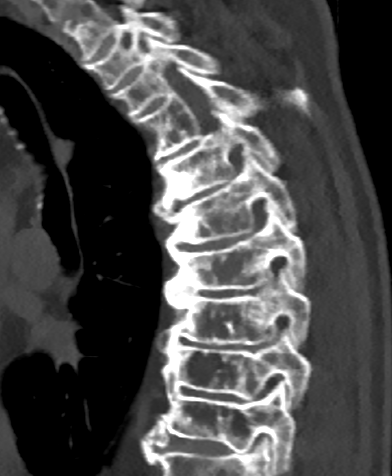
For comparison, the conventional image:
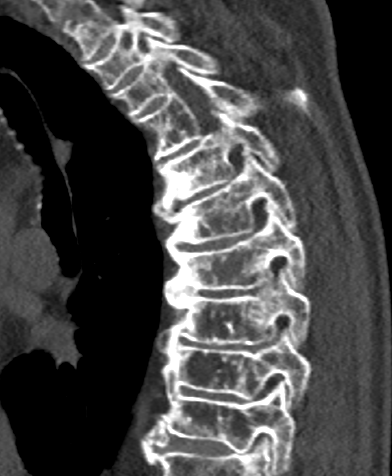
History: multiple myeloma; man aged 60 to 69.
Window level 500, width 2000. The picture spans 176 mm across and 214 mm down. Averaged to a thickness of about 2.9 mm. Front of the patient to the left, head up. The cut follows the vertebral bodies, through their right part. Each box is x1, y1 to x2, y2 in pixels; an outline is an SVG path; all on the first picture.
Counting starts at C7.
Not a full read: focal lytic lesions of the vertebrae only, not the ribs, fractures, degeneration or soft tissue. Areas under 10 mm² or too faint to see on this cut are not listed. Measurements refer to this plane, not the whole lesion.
First image: spine CT, sagittal reformat, virtual monoenergetic reconstruction at 40 keV; non-contrast, dual-layer spectral CT.
The image shows C7 to T11.
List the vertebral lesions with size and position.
[{"label": "osteolytic lesion", "size": "partly shown", "location": "x1=43 y1=0 x2=56 y2=7"},
{"label": "osteolytic lesion", "size": "5 x 5 mm", "location": "x1=81 y1=5 x2=91 y2=15"},
{"label": "osteolytic lesion", "size": "6 x 4 mm", "location": "x1=122 y1=33 x2=130 y2=46"},
{"label": "osteolytic lesion", "size": "8 x 6 mm", "location": "x1=129 y1=89 x2=145 y2=101"},
{"label": "osteolytic lesion", "size": "17 x 10 mm", "location": "outline M176 103L182 106V110L178 113H186L188 115L193 129L192 134L188 133L185 129L180 128L176 122L170 119V115H166L164 118L166 110L170 105Z"},
{"label": "osteolytic lesion", "size": "7 x 5 mm", "location": "x1=167 y1=131 x2=179 y2=142"},
{"label": "osteolytic lesion", "size": "5 x 3 mm", "location": "x1=213 y1=216 x2=219 y2=225"},
{"label": "osteolytic lesion", "size": "7 x 3 mm", "location": "x1=231 y1=216 x2=238 y2=230"},
{"label": "osteolytic lesion", "size": "20 x 12 mm", "location": "x1=213 y1=249 x2=251 y2=284"},
{"label": "osteolytic lesion", "size": "30 x 16 mm", "location": "outline M208 304L212 307L210 311L211 318L215 316L218 305H237L236 311L241 320L248 321L259 330L260 337L252 340L246 335V329L243 326L236 327L231 320L224 322L227 329L226 337L201 335L198 331L196 318L202 315Z"},
{"label": "osteolytic lesion", "size": "24 x 15 mm", "location": "in 2 parts (size of the first), outline M196 352L203 356L217 353L224 362L233 365L236 373L234 385L231 386L227 383L220 385L216 376L206 385L192 383L187 376L186 365Z and x1=246 y1=371 x2=256 y2=390"},
{"label": "osteolytic lesion", "size": "19 x 11 mm", "location": "in 3 parts (size of the first), x1=183 y1=403 x2=217 y2=433, outline M223 407L239 411L252 424L249 427L248 435L244 439H240L229 432L233 415L229 413L227 416H224L222 414Z and x1=255 y1=414 x2=263 y2=421"},
{"label": "osteolytic lesion", "size": "partly shown", "location": "in 2 parts, x1=170 y1=458 x2=195 y2=475 and x1=209 y1=470 x2=225 y2=475"}]